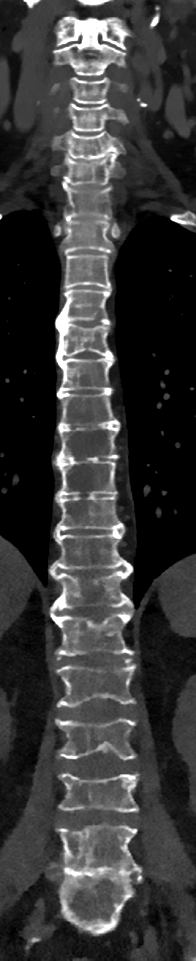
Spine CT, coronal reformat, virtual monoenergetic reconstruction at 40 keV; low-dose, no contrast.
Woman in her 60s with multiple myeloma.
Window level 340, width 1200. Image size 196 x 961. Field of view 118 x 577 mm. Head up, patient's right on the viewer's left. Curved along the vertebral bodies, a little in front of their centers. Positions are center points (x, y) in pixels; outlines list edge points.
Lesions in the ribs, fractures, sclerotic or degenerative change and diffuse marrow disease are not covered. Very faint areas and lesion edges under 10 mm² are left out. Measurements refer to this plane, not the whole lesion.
The image shows C1 to L5.
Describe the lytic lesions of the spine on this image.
Focal osteolytic lesion, 18 by 8 mm, at center (85, 53).
Focal osteolytic lesion, 5 by 3 mm, at center (101, 85).
Focal osteolytic lesion, 5 by 3 mm, at center (75, 177).
Focal osteolytic lesion, 10 by 6 mm, at center (100, 173).
Focal osteolytic lesion, 6 by 3 mm, at center (103, 207).
Focal osteolytic lesion, 12 by 7 mm, at center (98, 341).
Focal osteolytic lesion, 8 by 6 mm, at center (84, 380).
Focal osteolytic lesion, 25 by 15 mm, seen as 2 separate areas, of which the first was measured, outline (95, 430) (103, 430) (106, 433) (106, 444) (100, 450) (100, 453) (95, 455) (74, 455) (66, 444) (70, 436) (75, 432) and outline (80, 464) (88, 464) (92, 467) (94, 473) (93, 490) (81, 492) (78, 490) (72, 490) (69, 487) (67, 475) (71, 473) (74, 465).
Focal osteolytic lesion, 17 by 13 mm, outline (80, 500) (90, 501) (87, 506) (87, 514) (89, 517) (87, 520) (84, 520) (82, 518) (76, 521) (73, 516) (66, 512) (65, 504).
Focal osteolytic lesion, 16 by 6 mm, seen as 2 separate areas, of which the first was measured, center (69, 551) and center (93, 551).
Focal osteolytic lesion, 12 by 6 mm, at center (73, 846).
Focal osteolytic lesion, 12 by 11 mm, at center (107, 840).